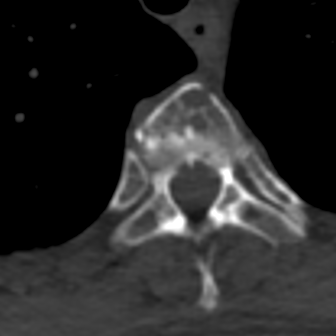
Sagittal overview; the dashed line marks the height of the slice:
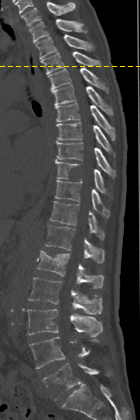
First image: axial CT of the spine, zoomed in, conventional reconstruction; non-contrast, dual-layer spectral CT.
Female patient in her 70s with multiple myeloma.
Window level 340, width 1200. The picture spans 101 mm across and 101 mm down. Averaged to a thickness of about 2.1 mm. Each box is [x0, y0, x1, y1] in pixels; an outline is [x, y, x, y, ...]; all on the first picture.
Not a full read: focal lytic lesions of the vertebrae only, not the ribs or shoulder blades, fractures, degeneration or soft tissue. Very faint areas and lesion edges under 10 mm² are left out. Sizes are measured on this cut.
The slice cuts parts of T3 and T4.
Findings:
Lytic lesion, 15 mm, seen as 2 separate areas, of which the first was measured, outline [192, 90, 206, 92, 210, 102, 222, 117, 221, 124, 217, 124, 207, 114, 204, 105, 195, 108, 181, 101, 181, 97] and [190, 114, 206, 128]; about 50 HU inside.